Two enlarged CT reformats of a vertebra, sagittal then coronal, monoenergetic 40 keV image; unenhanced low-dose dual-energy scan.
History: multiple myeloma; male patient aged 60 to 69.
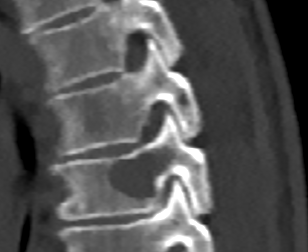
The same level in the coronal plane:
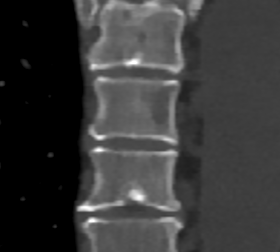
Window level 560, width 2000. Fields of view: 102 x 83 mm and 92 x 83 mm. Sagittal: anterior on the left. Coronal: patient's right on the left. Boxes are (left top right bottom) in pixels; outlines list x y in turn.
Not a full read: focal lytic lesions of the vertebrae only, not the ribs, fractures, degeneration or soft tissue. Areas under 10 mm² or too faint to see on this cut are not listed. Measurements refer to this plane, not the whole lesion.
Region: thoracic spine.
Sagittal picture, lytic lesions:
13 by 8 mm focal lytic lesion, at (83 94 106 131). 21 by 15 mm focal lytic lesion, at (109 153 167 198).
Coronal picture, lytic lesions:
14 by 9 mm focal lytic lesion, at (141 88 169 123).
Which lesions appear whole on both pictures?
The lesion at (83 94 106 131) (sagittal) is the one at (141 88 169 123) (coronal): 8 mm front to back, 9 mm side to side, 12 mm tall.